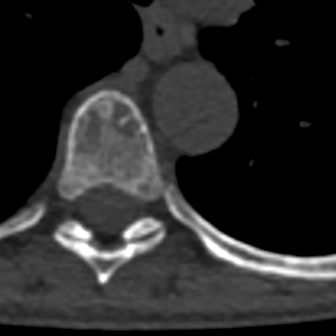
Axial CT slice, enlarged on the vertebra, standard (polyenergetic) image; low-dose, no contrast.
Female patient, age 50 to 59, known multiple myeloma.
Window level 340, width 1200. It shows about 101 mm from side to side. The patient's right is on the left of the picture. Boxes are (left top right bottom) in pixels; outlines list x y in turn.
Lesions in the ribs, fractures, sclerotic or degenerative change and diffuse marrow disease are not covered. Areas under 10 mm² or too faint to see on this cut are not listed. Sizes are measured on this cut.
The slice lies in the thoracic spine.
Recorded lesions:
[{"label": "osteolytic lesion", "size": "10 mm", "location": "outline (89 111 95 111 100 119 100 134 95 142 89 142 85 135 90 119)"},
{"label": "osteolytic lesion", "size": "11 mm", "location": "outline (116 104 124 104 129 109 129 112 118 120 121 126 128 121 136 123 130 136 118 132 111 125 111 115)"}]